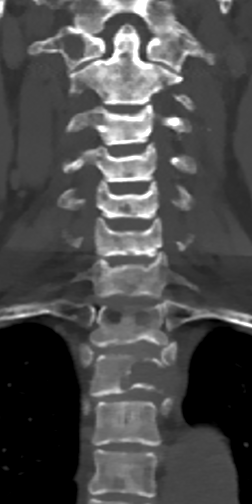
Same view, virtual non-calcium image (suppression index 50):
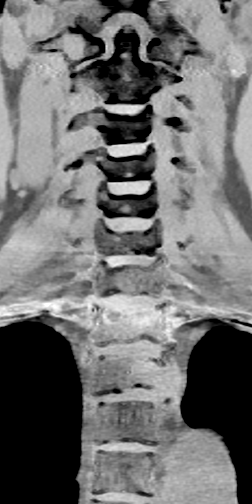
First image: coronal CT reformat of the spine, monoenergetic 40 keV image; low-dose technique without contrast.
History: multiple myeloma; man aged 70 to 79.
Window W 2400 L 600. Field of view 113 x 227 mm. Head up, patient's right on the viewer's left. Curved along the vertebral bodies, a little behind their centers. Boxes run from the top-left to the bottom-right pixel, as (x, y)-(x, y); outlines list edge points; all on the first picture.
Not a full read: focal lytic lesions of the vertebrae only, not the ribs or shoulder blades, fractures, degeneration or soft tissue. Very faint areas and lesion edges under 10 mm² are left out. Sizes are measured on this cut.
Vertebrae in view: C1 to T4.
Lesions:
| Finding | Size | Location |
|---|---|---|
| osteolytic lesion | 13 mm | (56, 35)-(82, 57) |
| osteolytic lesion | 8 mm | (105, 309)-(121, 322) |
| osteolytic lesion | 6 mm | (136, 311)-(149, 322) |
| osteolytic lesion | 19 mm | (120, 361)-(157, 389) |